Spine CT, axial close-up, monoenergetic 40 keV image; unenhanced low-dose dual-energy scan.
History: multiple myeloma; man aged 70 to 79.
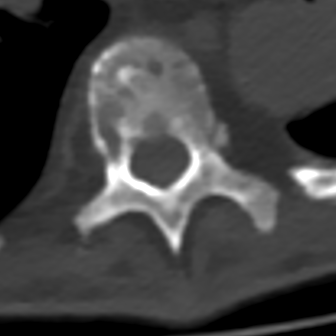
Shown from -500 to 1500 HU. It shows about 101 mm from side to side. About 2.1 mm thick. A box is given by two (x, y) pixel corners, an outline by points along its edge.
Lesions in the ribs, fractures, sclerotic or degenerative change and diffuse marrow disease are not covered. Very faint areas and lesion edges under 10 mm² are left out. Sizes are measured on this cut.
Region: thoracic spine.
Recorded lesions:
17 by 6 mm focal lytic lesion, outline (106, 101) (111, 101) (116, 109) (113, 127) (120, 140) (120, 150) (114, 157) (111, 157) (108, 143) (98, 131) (98, 112). Focal lytic lesion, 5 by 4 mm, at (147, 60)-(162, 74).
Total: two focal lytic lesions. Largest: 17 by 6 mm.